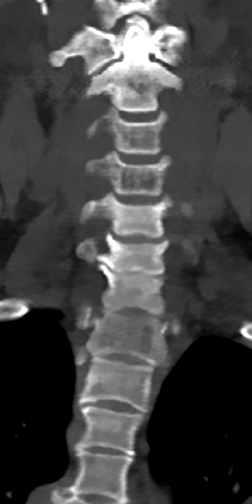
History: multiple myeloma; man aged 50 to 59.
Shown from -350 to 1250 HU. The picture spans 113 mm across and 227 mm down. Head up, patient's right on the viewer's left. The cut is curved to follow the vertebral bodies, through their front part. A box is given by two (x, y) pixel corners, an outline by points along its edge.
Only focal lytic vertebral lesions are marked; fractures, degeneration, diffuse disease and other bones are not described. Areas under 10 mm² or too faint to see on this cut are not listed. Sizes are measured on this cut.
Coronal reconstruction of a spine CT, monoenergetic 40 keV image; unenhanced low-dose dual-energy scan.
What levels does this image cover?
Vertebrae in view: C1 to T5.
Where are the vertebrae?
C1: (49, 16)-(183, 73); C2: (87, 24)-(179, 112); C3: (88, 111)-(166, 154); C4: (89, 152)-(170, 195); C5: (82, 195)-(170, 237); C6: (78, 234)-(192, 274); C7: (100, 265)-(163, 313); T1: (88, 312)-(166, 363); T2: (80, 358)-(152, 409); T3: (78, 406)-(142, 454); T4: (69, 451)-(131, 500); T5: (58, 498)-(124, 503)
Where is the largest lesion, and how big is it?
Osteolytic lesion, 16 x 7 mm, at (121, 174)-(155, 188).
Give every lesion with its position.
Osteolytic lesion, 7 x 4 mm, at (131, 83)-(146, 92).
Osteolytic lesion, 16 x 7 mm, at (121, 174)-(155, 188).
Osteolytic lesion, 13 x 8 mm, at (136, 326)-(152, 352).